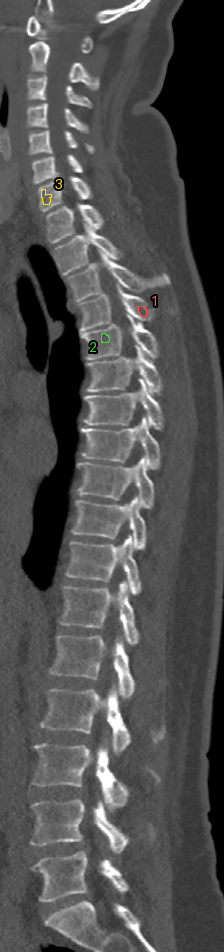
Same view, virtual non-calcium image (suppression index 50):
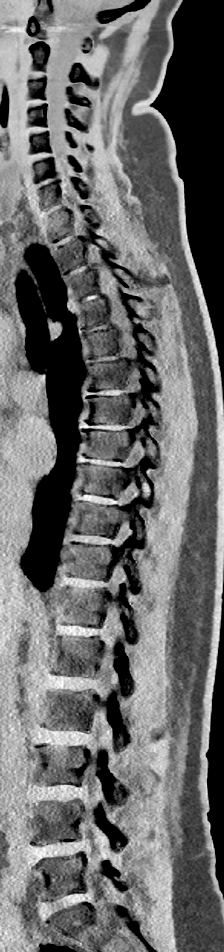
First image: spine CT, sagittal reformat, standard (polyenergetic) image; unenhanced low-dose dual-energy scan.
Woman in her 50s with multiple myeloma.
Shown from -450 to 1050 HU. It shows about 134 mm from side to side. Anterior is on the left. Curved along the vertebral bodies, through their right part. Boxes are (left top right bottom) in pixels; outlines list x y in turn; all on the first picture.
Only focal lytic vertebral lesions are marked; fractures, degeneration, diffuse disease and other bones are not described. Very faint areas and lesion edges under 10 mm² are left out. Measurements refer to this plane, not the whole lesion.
Vertebrae in view: C1 to L5.
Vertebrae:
C1: (27 16 92 52); C2: (29 42 99 89); C3: (27 76 92 107); C4: (27 103 88 132); C5: (28 130 93 154); C6: (32 155 82 182); C7: (37 177 90 210); T1: (47 204 101 243); T2: (53 225 118 275); T3: (67 254 168 301); T4: (79 287 153 330); T5: (82 315 157 358); T6: (87 347 161 392); T7: (85 379 162 428); T8: (82 418 161 469); T9: (77 458 154 508); T10: (71 498 145 549); T11: (66 536 141 595); T12: (59 581 138 645); L1: (50 635 134 698); L2: (40 689 162 753); L3: (33 743 127 809); L4: (30 800 127 852); L5: (32 852 127 900)
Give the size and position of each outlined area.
1. Osteolytic lesion, 6 mm, at (139 307 145 315).
2. Osteolytic lesion, 5 mm, at (102 334 108 341).
3. Osteolytic lesion, 9 mm, at (42 190 50 203).